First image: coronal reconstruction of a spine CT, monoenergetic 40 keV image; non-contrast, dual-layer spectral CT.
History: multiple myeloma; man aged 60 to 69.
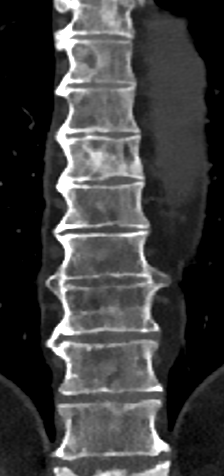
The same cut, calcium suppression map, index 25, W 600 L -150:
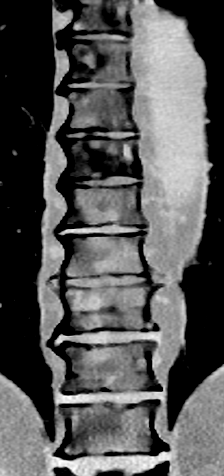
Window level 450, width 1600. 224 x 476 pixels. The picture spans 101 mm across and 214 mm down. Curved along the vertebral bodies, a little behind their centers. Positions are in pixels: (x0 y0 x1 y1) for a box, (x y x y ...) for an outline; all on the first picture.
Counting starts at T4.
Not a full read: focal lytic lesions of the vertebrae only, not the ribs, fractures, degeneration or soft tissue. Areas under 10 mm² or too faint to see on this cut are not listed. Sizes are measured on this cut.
Vertebrae in view: T4 to L1.
Findings:
5 x 4 mm osteolytic lesion, at (117 5 127 14). Osteolytic lesion, 7 x 3 mm, at (124 145 131 158). 8 x 7 mm osteolytic lesion, seen as 2 separate areas, of which the first was measured, (87 207 101 223) and (106 209 116 219). 21 x 13 mm osteolytic lesion, seen as 2 separate areas, of which the first was measured, outline (124 238 127 239 127 243 131 246 131 250 136 258 129 264 130 259 124 252 122 268 120 265 117 271 115 271 114 268 111 270 109 267 107 270 95 272 93 269 93 258 97 261 101 261 104 257 109 257 111 255 111 243 114 245 115 242 116 249 120 253 126 244) and (95 237 102 249). Osteolytic lesion, 16 x 8 mm, seen as 2 separate areas, of which the first was measured, (111 288 144 306) and (89 292 103 309).
Summary: five osteolytic lesions. Largest: 21 x 13 mm.